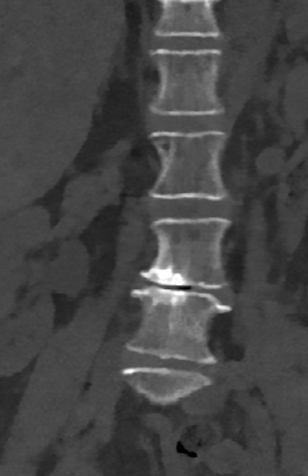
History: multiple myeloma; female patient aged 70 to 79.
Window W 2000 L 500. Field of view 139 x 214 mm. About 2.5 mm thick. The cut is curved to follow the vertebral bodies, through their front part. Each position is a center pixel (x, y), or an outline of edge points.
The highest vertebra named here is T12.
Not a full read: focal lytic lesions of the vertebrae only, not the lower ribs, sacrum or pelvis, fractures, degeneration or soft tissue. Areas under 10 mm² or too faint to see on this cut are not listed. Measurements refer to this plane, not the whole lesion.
Spine CT, coronal reformat, 40 keV virtual monoenergetic image; low-dose technique without contrast.
The image shows T12 to L5.
Findings:
Lytic lesion, 6 x 3 mm, at center (179, 150). 6 x 5 mm lytic lesion, at center (193, 235).
Summary: two lytic lesions.